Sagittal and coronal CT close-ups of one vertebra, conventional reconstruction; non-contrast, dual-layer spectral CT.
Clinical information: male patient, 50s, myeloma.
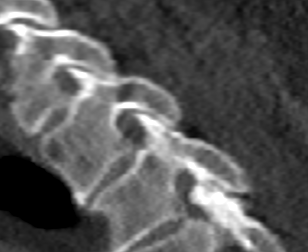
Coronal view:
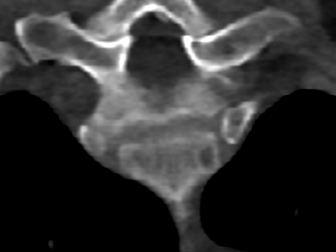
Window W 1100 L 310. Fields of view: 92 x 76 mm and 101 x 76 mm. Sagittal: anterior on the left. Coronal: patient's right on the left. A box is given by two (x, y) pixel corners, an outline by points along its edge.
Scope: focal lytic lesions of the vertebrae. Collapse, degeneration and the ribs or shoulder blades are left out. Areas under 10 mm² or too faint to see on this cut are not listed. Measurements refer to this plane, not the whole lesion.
The pictures show the cervical and thoracic spine.
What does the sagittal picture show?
Lytic lesion, 7 mm, at (48, 141)-(63, 161). Lytic lesion, 5 mm, at (78, 157)-(91, 171).
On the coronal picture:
Lytic lesion, 5 mm, at (198, 148)-(213, 165).
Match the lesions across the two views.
The lesion at (48, 141)-(63, 161) (sagittal) is the one at (198, 148)-(213, 165) (coronal).